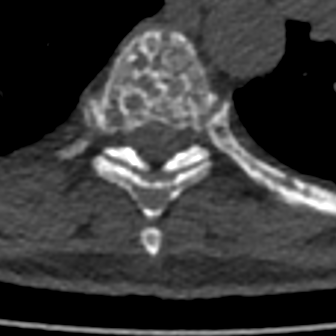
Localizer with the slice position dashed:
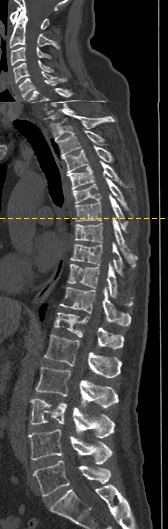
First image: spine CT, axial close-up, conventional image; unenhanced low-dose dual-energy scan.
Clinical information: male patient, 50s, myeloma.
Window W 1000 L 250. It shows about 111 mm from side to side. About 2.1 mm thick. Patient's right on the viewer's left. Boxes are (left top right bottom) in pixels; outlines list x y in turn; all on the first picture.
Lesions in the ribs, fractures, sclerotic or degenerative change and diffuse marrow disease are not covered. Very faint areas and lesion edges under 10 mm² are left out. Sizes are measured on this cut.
Levels in the slice: T6, T7 and T8.
Vertebra: (93 29 214 217).
Spine lesions on this image:
12 x 6 mm osteolytic lesion, at (105 91 122 126); mean about 80 HU. 6 x 5 mm osteolytic lesion, at (126 94 142 110). Osteolytic lesion, 6 x 4 mm, at (132 53 147 69). Osteolytic lesion, 8 x 4 mm, at (138 76 157 96). 5 x 2 mm osteolytic lesion, at (153 56 160 69). Osteolytic lesion, 8 x 5 mm, at (166 72 181 96).
Total: six osteolytic lesions. The largest measures 12 x 6 mm.